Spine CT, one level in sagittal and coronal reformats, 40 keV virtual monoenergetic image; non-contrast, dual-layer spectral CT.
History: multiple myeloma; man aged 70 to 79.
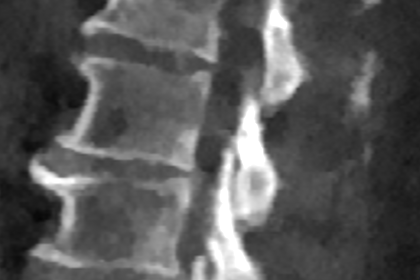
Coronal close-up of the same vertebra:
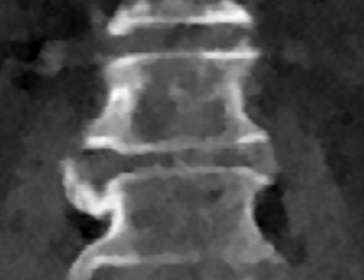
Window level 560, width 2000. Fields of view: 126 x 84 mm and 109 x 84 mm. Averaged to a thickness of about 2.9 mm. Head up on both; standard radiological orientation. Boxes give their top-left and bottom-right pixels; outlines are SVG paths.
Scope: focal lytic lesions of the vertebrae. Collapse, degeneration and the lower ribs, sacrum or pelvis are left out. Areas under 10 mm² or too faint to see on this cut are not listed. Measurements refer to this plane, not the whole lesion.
The pictures show the lumbar spine.
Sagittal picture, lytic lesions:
- Osteolytic lesion, 14 x 9 mm, at x1=90 y1=108 x2=126 y2=147.
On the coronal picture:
- Osteolytic lesion, 13 x 9 mm, at x1=134 y1=101 x2=168 y2=142.
- Osteolytic lesion, 5 x 3 mm, at x1=207 y1=190 x2=221 y2=202.
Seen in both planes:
The lesion at x1=90 y1=108 x2=126 y2=147 (sagittal) is the one at x1=134 y1=101 x2=168 y2=142 (coronal): 11 mm front to back, 10 mm side to side, 12 mm tall.